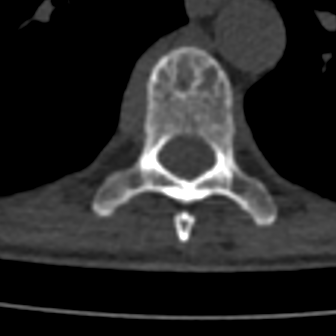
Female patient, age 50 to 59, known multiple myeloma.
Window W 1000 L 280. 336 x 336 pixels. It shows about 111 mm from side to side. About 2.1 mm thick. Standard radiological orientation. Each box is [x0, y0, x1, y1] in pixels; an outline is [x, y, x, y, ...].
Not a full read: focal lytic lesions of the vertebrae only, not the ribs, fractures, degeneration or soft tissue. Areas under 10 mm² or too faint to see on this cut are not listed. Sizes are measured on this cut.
Transverse CT image centered on the spine, conventional reconstruction; unenhanced low-dose dual-energy scan.
Thoracic spine.
The slice cuts parts of T8 and T9.
Recorded lesions:
10 mm focal osteolytic lesion, at [176, 60, 190, 90].
8 mm focal osteolytic lesion, at [200, 68, 217, 90].